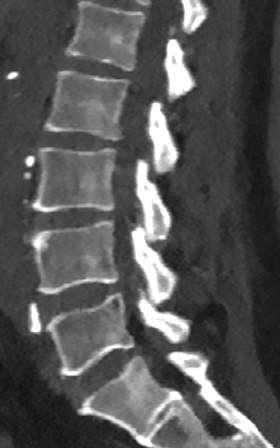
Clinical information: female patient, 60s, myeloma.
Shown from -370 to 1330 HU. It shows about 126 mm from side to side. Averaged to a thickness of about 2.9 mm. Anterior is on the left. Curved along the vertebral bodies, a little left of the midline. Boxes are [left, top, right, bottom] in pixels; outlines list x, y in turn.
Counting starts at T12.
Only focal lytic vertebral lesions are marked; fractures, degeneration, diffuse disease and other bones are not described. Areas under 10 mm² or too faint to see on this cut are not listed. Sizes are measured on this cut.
Sagittal reconstruction of a spine CT, virtual monoenergetic reconstruction at 40 keV; low-dose technique without contrast.
The image shows T12 to L5.
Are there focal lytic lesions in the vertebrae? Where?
No lytic lesion was outlined on this cut.